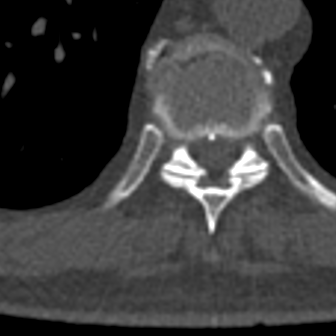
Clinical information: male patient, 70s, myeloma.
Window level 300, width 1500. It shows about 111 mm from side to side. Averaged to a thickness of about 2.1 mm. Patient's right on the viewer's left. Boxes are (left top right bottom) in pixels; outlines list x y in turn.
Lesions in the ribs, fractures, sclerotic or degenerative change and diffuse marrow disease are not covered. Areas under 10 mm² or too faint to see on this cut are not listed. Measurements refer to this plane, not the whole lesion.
Axial CT of the spine, zoomed in, standard (polyenergetic) image; unenhanced low-dose dual-energy scan.
Thoracic spine.
The slice cuts parts of T9 and T10.
Spine lesions on this image:
No focal lytic lesion is marked on this image.